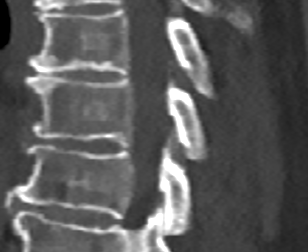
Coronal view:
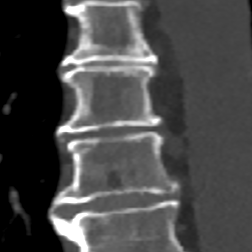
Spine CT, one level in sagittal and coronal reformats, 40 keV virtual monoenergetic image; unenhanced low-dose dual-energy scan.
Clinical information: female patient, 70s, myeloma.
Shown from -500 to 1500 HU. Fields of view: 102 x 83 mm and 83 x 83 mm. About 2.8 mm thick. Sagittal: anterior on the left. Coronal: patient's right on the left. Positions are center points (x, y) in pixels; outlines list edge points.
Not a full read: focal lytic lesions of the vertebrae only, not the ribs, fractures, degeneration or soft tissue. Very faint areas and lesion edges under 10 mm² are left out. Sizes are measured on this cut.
The pictures show the thoracic spine.
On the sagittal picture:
14 by 9 mm focal lytic lesion, at center (63, 40). 15 by 5 mm focal lytic lesion, at center (58, 109). Focal lytic lesion, 6 by 4 mm, at center (60, 190). Focal lytic lesion, 7 by 5 mm, at center (39, 232). Focal lytic lesion, partly visible, at center (97, 244).
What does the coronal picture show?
Focal lytic lesion, 16 by 11 mm, at center (113, 30). Focal lytic lesion, 17 by 13 mm, at center (110, 96). 6 by 4 mm focal lytic lesion, at center (113, 179).
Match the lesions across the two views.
The lesion at center (63, 40) (sagittal) is the one at center (113, 30) (coronal): 9 mm front to back, 12 mm side to side, 15 mm tall.
The lesion at center (58, 109) (sagittal) is the one at center (110, 96) (coronal): 5 mm front to back, 14 mm side to side, 15 mm tall.
Sagittal center (60, 190) matches coronal center (113, 179); AP 4 mm, transverse 4 mm, craniocaudal 5 mm.